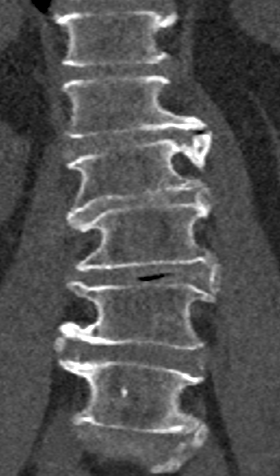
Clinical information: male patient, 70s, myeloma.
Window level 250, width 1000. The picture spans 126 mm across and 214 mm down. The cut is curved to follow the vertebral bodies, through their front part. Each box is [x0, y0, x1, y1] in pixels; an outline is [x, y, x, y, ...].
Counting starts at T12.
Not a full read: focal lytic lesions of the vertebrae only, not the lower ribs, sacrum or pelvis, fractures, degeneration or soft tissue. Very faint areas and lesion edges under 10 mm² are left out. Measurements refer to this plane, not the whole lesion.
Spine CT, coronal reformat, conventional image; non-contrast, dual-layer spectral CT.
Levels shown: T12 to L5.
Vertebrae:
T12: [56, 11, 176, 65]
L1: [62, 76, 202, 136]
L2: [69, 134, 210, 217]
L3: [69, 203, 217, 270]
L4: [56, 281, 213, 349]
L5: [60, 360, 205, 443]
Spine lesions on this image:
Focal lytic lesion, 9 by 6 mm, at [108, 244, 124, 259].
Focal lytic lesion, 12 by 5 mm, at [109, 369, 120, 396]; about 20 HU inside.
Focal lytic lesion, 5 by 3 mm, at [122, 408, 128, 418].